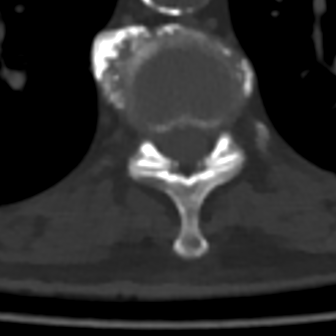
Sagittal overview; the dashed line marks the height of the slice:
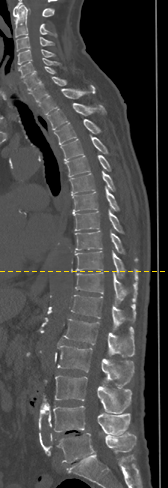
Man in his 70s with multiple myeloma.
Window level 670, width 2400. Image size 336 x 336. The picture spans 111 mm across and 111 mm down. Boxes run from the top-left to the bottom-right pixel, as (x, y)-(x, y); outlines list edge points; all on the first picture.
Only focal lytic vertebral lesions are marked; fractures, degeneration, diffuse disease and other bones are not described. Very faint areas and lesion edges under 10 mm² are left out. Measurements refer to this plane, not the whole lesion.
First image: spine CT, axial close-up, 40 keV virtual monoenergetic image; low-dose technique without contrast.
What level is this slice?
Levels in the slice: T10 and T11.
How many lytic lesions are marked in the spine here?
No lytic lesion was outlined on this cut.